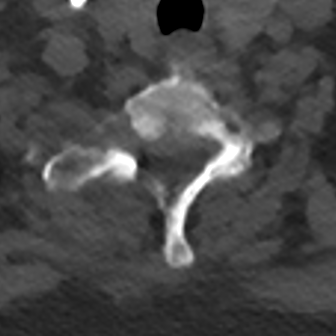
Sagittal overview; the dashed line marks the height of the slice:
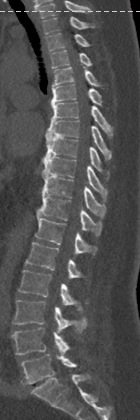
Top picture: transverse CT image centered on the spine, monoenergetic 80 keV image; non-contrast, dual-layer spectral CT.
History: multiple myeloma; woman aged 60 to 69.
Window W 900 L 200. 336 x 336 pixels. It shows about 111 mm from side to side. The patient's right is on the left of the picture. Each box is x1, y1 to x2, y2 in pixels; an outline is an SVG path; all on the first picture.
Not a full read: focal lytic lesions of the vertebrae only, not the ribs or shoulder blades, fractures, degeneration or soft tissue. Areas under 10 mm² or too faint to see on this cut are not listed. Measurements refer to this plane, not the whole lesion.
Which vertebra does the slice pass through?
Levels in the slice: C7 and T1.
The vertebra's cross-section is at x1=114 y1=71 x2=278 y2=267.
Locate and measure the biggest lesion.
Osteolytic lesion, 8 x 6 mm, at x1=164 y1=112 x2=182 y2=134.